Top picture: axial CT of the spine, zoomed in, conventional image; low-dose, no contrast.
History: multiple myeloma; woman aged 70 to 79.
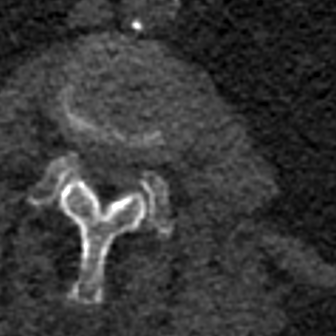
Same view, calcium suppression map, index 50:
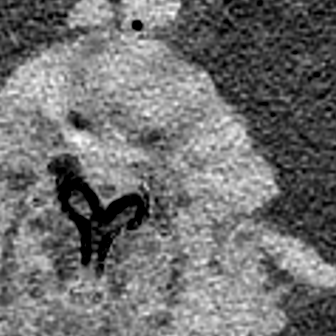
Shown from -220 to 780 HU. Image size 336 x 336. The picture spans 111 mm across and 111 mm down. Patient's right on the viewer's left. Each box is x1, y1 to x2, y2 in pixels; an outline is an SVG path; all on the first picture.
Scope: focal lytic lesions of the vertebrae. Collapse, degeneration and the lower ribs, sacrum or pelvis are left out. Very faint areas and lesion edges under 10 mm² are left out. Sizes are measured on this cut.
The slice lies in the lumbar spine.
Levels in the slice: L3 and L4.
Findings:
No lytic lesion was outlined on this cut.